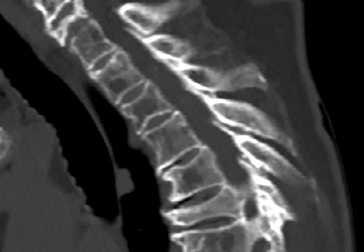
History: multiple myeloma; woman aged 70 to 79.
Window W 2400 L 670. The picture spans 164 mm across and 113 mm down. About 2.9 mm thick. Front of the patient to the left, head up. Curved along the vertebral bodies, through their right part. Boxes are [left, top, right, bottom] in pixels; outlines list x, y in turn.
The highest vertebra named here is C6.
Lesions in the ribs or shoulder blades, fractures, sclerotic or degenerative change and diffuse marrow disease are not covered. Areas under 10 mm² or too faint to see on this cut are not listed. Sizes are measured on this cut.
Spine CT, sagittal reformat, 40 keV virtual monoenergetic image; non-contrast, dual-layer spectral CT.
Levels shown: C6 to T7.
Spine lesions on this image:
Focal lytic lesion, partly shown, at [43, 0, 54, 11]. 11 x 5 mm focal lytic lesion, at [89, 28, 104, 49]. 8 x 6 mm focal lytic lesion, at [108, 78, 126, 92]. Focal lytic lesion, 14 x 9 mm, at [132, 98, 157, 125]. 9 x 3 mm focal lytic lesion, at [162, 129, 171, 148]. Focal lytic lesion, 11 x 9 mm, at [182, 169, 201, 191]. Focal lytic lesion, partly shown, at [205, 232, 233, 251].
Summary: seven focal lytic lesions.